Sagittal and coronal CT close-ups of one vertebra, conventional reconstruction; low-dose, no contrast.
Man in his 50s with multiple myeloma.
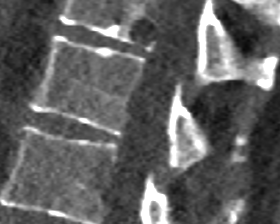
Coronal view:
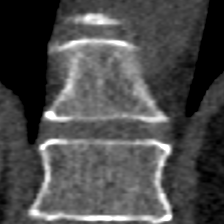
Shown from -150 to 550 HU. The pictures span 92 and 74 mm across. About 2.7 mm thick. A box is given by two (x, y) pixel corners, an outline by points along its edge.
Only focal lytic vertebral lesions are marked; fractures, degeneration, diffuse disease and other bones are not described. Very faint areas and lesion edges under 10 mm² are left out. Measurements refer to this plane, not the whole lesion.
Region: thoracic and lumbar spine.
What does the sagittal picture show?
10 x 8 mm lytic lesion, at (129, 18)-(155, 46); attenuation near 10 HU. 7 x 5 mm lytic lesion, at (51, 81)-(67, 97). Lytic lesion, 5 x 3 mm, at (24, 184)-(35, 197).
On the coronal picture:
Lytic lesion, 10 x 5 mm, at (106, 80)-(129, 102).
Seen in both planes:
Sagittal (51, 81)-(67, 97) matches coronal (106, 80)-(129, 102); AP 5 mm, transverse 8 mm, craniocaudal 7 mm.